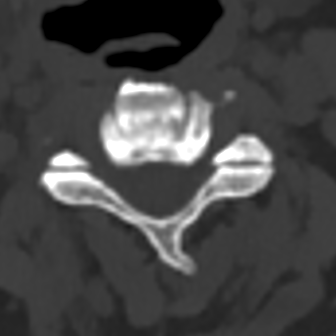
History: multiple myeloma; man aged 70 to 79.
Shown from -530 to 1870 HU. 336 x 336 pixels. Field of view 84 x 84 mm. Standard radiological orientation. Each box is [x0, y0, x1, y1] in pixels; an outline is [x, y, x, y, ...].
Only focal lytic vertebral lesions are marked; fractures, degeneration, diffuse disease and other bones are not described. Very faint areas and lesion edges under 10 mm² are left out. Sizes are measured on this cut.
Spine CT, axial close-up, virtual monoenergetic reconstruction at 40 keV; non-contrast, dual-layer spectral CT.
Region: cervical spine.
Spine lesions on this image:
No focal lytic lesion is marked on this image.